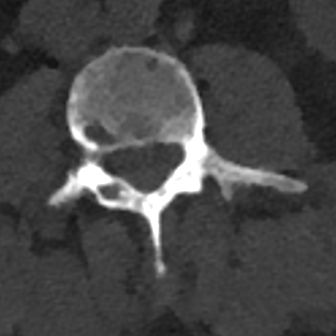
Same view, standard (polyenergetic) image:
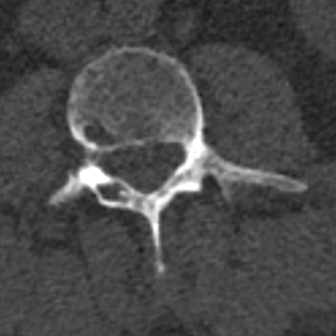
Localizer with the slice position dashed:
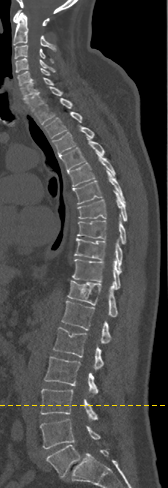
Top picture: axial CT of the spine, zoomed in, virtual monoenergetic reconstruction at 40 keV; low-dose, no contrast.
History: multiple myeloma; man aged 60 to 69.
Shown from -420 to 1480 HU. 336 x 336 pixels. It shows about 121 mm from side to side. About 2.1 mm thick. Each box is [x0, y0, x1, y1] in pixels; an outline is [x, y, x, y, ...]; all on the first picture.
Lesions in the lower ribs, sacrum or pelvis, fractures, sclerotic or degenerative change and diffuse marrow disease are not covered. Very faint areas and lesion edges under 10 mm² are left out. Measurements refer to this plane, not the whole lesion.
Level: L3.
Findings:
Lytic lesion, 11 x 6 mm, at [85, 122, 113, 144]. Lytic lesion, 5 x 4 mm, at [145, 57, 157, 71].
In all, two lytic lesions on this image. Largest: 11 x 6 mm.